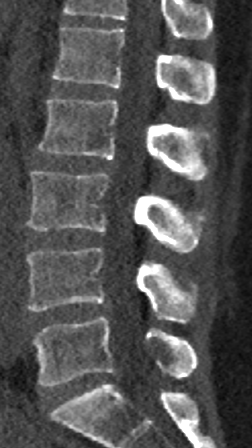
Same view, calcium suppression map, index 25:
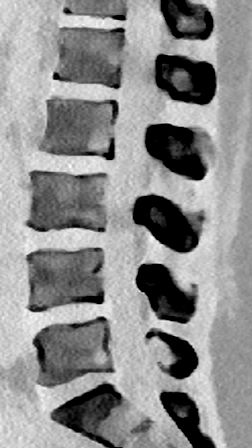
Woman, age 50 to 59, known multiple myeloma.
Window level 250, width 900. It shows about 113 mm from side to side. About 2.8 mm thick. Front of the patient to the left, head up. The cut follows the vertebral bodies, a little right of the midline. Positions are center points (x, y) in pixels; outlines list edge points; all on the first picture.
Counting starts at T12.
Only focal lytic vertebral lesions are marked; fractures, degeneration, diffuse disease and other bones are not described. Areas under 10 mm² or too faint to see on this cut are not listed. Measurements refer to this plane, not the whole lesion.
First image: sagittal reconstruction of a spine CT, conventional image; unenhanced low-dose dual-energy scan.
The image shows T12 to L5.
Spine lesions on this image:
Osteolytic lesion, 1.1 x 0.9 cm, at center (98, 139); attenuation near 50 HU.
Osteolytic lesion, 0.7 x 0.5 cm, at center (99, 356).